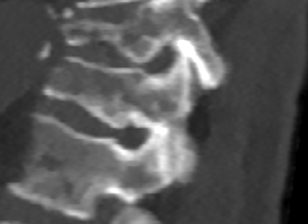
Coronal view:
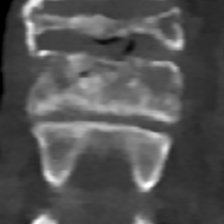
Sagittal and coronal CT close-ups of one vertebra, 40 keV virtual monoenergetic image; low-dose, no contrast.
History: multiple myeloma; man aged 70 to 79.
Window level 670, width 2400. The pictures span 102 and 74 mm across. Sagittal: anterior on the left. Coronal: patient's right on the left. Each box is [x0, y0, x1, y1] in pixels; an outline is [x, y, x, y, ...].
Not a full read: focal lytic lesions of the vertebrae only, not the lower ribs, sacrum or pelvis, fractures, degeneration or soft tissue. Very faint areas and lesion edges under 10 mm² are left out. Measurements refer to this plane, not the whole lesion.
Thoracic and lumbar spine.
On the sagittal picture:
Focal osteolytic lesion, 6 x 5 mm, in 3 parts (size of the first), [142, 19, 156, 35], [69, 30, 97, 36] and [125, 33, 138, 43]. 23 x 10 mm focal osteolytic lesion, at [54, 62, 122, 96]. 10 x 6 mm focal osteolytic lesion, at [36, 154, 65, 171].
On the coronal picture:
Focal osteolytic lesion, 8 x 6 mm, at [159, 16, 179, 36]. 5 x 3 mm focal osteolytic lesion, at [55, 74, 66, 86]. 12 x 9 mm focal osteolytic lesion, at [143, 67, 170, 98].
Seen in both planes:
Sagittal [54, 62, 122, 96] matches coronal [143, 67, 170, 98]; AP 23 mm, transverse 9 mm, craniocaudal 11 mm.